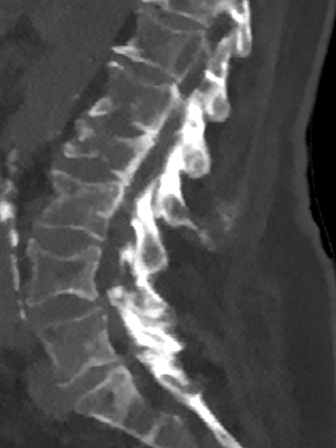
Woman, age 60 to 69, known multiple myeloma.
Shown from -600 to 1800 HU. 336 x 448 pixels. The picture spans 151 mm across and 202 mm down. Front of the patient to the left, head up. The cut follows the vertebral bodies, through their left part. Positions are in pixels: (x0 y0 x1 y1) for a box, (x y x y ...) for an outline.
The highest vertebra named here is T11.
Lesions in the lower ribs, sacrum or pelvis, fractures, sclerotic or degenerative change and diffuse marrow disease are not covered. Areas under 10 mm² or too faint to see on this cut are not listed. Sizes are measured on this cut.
Sagittal reconstruction of a spine CT, virtual monoenergetic reconstruction at 40 keV; low-dose technique without contrast.
The image shows T11 to L5.
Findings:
Lytic lesion, 15 x 6 mm, outline (192 41 197 43 197 50 191 55 191 60 184 69 179 70 175 67 177 60 183 55 186 45). Lytic lesion, 6 x 4 mm, at (66 182 76 193).
Summary: two lytic lesions. The largest measures 15 x 6 mm.